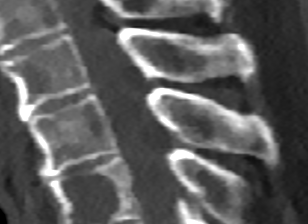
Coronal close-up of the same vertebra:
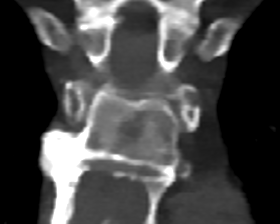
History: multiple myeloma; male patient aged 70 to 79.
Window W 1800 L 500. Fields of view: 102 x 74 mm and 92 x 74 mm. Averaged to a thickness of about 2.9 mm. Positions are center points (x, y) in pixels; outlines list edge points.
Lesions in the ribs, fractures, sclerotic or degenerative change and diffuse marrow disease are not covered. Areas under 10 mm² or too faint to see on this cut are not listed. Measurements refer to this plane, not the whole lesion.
Spine CT, one level in sagittal and coronal reformats, 40 keV virtual monoenergetic image; low-dose technique without contrast.
The pictures show the thoracic spine.
Centered on T4. Neighbors in view: T2, T3, T5 and T6.
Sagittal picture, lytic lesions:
| Label | Size on this cut | Position |
|---|---|---|
| focal osteolytic lesion | 7 by 4 mm | center (49, 17) |
| focal osteolytic lesion | 10 by 8 mm | center (37, 79) |
| focal osteolytic lesion | 8 by 4 mm | center (69, 151) |
| focal osteolytic lesion | 12 by 4 mm | center (92, 120) |
| focal osteolytic lesion | partly visible | center (91, 198) |
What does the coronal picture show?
| Label | Size on this cut | Position |
|---|---|---|
| focal osteolytic lesion | 5 by 3 mm | center (95, 140) |
| focal osteolytic lesion | 14 by 8 mm | center (132, 128) |
| focal osteolytic lesion | partly visible | outline (89, 174) (109, 174) (142, 182) (148, 193) (148, 213) (142, 223) (116, 223) (110, 218) (100, 223) (70, 223) (75, 215) (75, 193) |
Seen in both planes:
The lesion at center (92, 120) (sagittal) is the one at center (132, 128) (coronal): 6 mm front to back, 9 mm side to side, 11 mm tall.